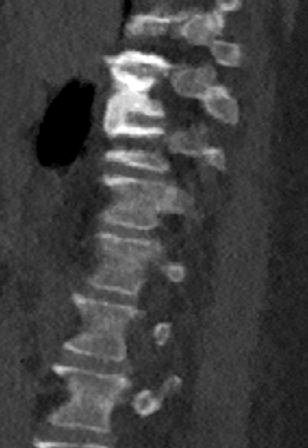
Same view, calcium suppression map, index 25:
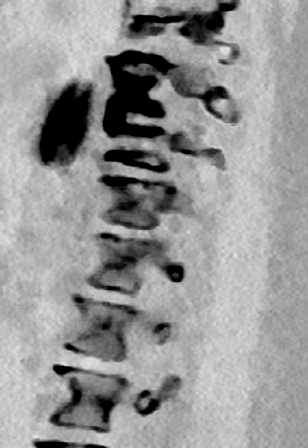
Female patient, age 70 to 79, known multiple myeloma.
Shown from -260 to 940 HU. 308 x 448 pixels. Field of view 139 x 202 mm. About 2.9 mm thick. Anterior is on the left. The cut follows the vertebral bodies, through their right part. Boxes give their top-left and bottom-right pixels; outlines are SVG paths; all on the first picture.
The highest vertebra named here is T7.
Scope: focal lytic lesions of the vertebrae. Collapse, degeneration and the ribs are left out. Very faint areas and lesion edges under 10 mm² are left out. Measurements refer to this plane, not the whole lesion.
First image: sagittal CT reformat of the spine, 80 keV virtual monoenergetic image; low-dose technique without contrast.
Vertebrae in view: T7 to L3.
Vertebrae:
T7: x1=127 y1=0 x2=238 y2=32
T8: x1=105 y1=27 x2=241 y2=69
T9: x1=103 y1=70 x2=239 y2=133
T10: x1=105 y1=121 x2=223 y2=171
T11: x1=103 y1=176 x2=167 y2=229
T12: x1=88 y1=233 x2=184 y2=294
L1: x1=64 y1=295 x2=169 y2=360
L2: x1=49 y1=365 x2=180 y2=430
L3: x1=34 y1=440 x2=106 y2=447
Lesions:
No focal lytic lesion is marked on this image.